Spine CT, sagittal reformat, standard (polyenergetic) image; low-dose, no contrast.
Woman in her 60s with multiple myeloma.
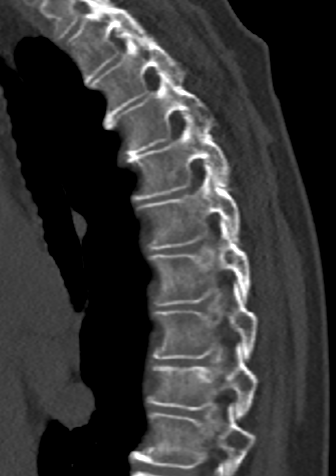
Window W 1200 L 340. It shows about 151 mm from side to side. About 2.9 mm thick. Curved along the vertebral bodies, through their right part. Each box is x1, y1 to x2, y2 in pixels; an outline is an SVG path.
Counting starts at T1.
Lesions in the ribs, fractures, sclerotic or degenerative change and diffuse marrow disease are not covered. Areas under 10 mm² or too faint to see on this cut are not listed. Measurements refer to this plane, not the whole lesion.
The image shows T1 to T11.
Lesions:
Focal osteolytic lesion, 1.0 x 0.7 cm, at x1=86 y1=21 x2=107 y2=37.